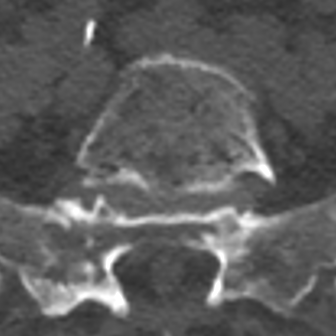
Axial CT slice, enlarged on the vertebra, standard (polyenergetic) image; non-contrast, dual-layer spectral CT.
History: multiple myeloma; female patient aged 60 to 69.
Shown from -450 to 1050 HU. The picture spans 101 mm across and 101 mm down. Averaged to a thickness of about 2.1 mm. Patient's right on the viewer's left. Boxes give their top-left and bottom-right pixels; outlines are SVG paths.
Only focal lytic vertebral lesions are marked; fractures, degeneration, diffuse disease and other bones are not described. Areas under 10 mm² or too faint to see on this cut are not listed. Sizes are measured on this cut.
Region: lumbar spine.
Level: L5.
L5 lies at x1=77 y1=54 x2=272 y2=193.
Lesions:
1.0 x 0.6 cm focal lytic lesion, at x1=120 y1=90 x2=141 y2=121.
0.9 x 0.7 cm focal lytic lesion, at x1=208 y1=139 x2=231 y2=164.